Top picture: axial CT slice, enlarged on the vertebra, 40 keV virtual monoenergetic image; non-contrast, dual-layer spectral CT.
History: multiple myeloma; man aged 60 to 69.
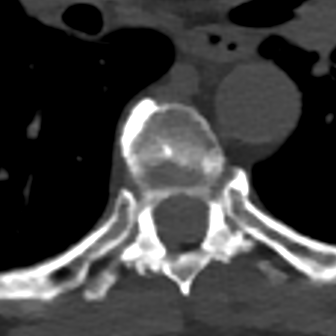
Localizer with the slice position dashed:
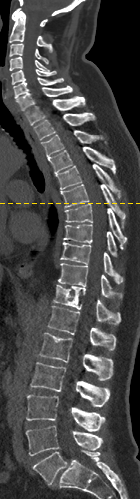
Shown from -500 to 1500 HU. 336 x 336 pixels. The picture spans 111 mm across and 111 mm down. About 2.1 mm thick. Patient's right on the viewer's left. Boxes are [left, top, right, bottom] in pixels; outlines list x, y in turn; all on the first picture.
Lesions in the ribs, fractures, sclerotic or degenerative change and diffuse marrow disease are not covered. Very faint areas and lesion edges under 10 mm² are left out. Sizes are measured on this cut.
The slice cuts parts of T6 and T7.
Recorded lesions:
No lytic lesion is recorded on this cut.